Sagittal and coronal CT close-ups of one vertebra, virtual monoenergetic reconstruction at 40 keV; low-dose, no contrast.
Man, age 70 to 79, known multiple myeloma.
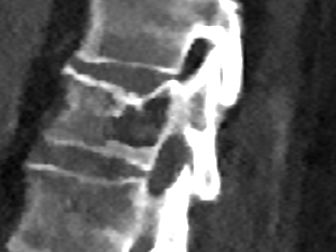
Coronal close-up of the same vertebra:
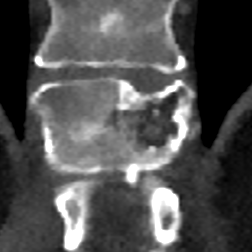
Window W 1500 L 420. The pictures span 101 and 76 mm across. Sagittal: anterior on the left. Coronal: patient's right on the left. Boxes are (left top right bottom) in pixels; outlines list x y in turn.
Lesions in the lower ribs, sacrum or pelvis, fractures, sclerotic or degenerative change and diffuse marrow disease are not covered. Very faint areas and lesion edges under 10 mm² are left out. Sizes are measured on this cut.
The pictures show the thoracic and lumbar spine.
The pictures are centered on T12. Also in view: T11 and L1.
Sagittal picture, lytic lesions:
[{"label": "osteolytic lesion", "size": "2.1 x 1.3 cm", "location": "(111 95 170 145)"}]
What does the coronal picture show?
[{"label": "osteolytic lesion", "size": "2.3 x 1.4 cm", "location": "outline (181 89 184 91 171 111 171 119 177 132 168 134 163 145 143 146 138 151 136 124 145 119 134 111 143 110 147 102 159 103)"}]
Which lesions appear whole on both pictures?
Sagittal (111 95 170 145) matches coronal (134 89 184 151); AP 18 mm, transverse 15 mm, craniocaudal 19 mm.